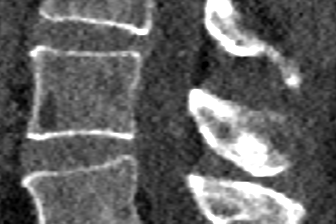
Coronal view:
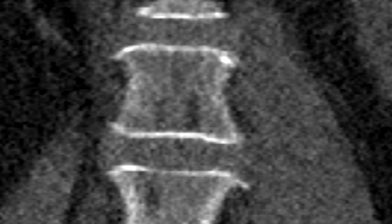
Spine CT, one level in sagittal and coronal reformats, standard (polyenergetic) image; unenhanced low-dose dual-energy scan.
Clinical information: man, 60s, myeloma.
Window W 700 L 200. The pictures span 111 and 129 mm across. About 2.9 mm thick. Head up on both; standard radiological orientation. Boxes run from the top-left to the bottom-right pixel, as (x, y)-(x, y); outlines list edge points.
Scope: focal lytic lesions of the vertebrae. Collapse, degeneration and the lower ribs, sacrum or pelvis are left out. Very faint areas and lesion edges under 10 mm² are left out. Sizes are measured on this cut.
Lumbar spine.
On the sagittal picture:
[{"label": "focal lytic lesion", "size": "12 x 6 mm", "location": "(39, 95)-(56, 129)"}]
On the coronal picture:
[{"label": "focal lytic lesion", "size": "12 x 4 mm", "location": "(186, 92)-(199, 129)"},
{"label": "focal lytic lesion", "size": "8 x 4 mm", "location": "(145, 183)-(158, 204)"}]
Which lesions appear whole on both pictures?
Sagittal (39, 95)-(56, 129) matches coronal (186, 92)-(199, 129); AP 6 mm, transverse 4 mm, craniocaudal 12 mm.